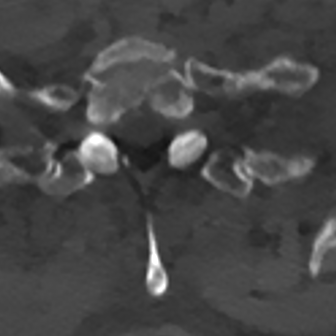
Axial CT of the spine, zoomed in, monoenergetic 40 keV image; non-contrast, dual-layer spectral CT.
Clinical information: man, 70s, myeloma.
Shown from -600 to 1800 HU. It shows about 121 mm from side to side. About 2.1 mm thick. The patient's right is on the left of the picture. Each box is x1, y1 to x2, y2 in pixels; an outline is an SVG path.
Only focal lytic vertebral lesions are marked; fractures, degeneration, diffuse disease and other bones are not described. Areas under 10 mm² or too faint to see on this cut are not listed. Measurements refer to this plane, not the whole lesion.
Cervical and thoracic spine.
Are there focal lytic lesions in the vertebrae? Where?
[{"label": "lytic lesion", "size": "0.9 x 0.7 cm", "location": "x1=158 y1=81 x2=181 y2=99"}]